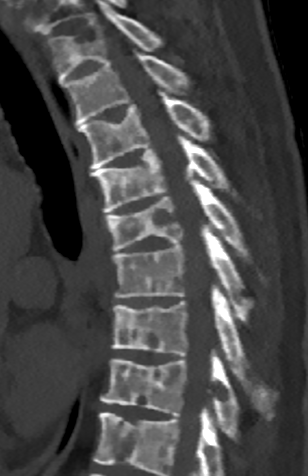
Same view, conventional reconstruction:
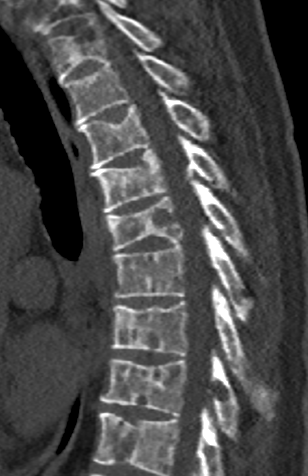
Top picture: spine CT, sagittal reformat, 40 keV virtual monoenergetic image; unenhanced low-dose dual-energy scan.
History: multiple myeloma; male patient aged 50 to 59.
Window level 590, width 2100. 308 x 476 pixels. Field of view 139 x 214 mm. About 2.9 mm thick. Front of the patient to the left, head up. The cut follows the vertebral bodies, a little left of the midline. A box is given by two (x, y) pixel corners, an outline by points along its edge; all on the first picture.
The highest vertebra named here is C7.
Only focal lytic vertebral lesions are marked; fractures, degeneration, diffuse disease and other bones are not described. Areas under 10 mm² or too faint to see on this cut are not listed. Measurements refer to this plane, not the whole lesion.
The image shows C7 to T10.
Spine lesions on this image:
- Focal osteolytic lesion, 17 by 10 mm, seen as 3 separate areas, of which the first was measured, (59, 19)-(95, 43), (50, 7)-(70, 21) and (24, 0)-(42, 8).
- Focal osteolytic lesion, 5 by 4 mm, at (112, 142)-(121, 151).
- Focal osteolytic lesion, 6 by 4 mm, at (134, 135)-(144, 143).
- Focal osteolytic lesion, 10 by 7 mm, at (122, 218)-(141, 239).
- Focal osteolytic lesion, 11 by 8 mm, at (153, 209)-(177, 226).
- Focal osteolytic lesion, 7 by 4 mm, at (174, 277)-(186, 288).
- Focal osteolytic lesion, 8 by 5 mm, seen as 2 separate areas, of which the first was measured, (143, 333)-(158, 348) and (119, 329)-(127, 340).
- Focal osteolytic lesion, 7 by 5 mm, at (161, 313)-(173, 324).
- Focal osteolytic lesion, 10 by 5 mm, seen as 2 separate areas, of which the first was measured, (163, 365)-(179, 384) and (137, 396)-(145, 404).
- Focal osteolytic lesion, 10 by 6 mm, at (213, 383)-(227, 401).
- Focal osteolytic lesion, 13 by 6 mm, at (115, 436)-(135, 460).